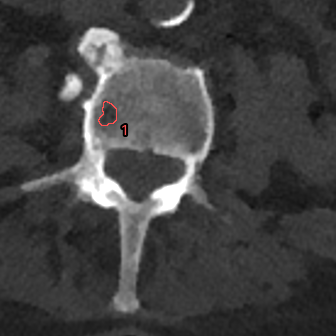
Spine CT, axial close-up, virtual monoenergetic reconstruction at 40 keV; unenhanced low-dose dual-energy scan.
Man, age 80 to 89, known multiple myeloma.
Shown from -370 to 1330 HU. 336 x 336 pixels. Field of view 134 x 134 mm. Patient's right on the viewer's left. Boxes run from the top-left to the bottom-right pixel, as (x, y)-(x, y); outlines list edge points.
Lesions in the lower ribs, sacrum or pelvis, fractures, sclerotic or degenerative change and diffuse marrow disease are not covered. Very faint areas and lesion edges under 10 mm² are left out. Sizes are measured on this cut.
The slice lies in the lumbar spine.
The slice passes through L3.
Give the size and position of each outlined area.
1. 9 mm focal lytic lesion, at (99, 102)-(115, 124).